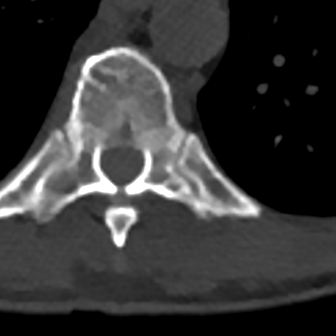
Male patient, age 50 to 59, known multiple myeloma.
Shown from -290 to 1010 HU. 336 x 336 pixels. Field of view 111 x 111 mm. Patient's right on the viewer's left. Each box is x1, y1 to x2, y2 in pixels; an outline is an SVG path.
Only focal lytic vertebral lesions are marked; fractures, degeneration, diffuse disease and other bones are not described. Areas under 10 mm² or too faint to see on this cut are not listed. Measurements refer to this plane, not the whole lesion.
Transverse CT image centered on the spine, virtual monoenergetic reconstruction at 40 keV; non-contrast, dual-layer spectral CT.
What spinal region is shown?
The slice lies in the thoracic spine.
The vertebra's cross-section is at x1=34 y1=48 x2=204 y2=218.
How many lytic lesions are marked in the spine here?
Two focal osteolytic lesions.
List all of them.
- Focal osteolytic lesion, 9 x 4 mm, at x1=92 y1=70 x2=116 y2=83.
- Focal osteolytic lesion, 8 x 3 mm, at x1=122 y1=114 x2=130 y2=138.